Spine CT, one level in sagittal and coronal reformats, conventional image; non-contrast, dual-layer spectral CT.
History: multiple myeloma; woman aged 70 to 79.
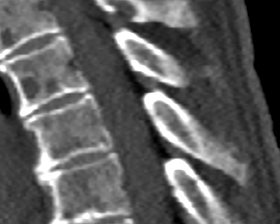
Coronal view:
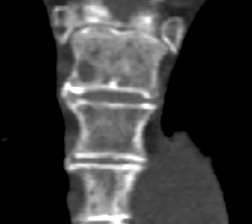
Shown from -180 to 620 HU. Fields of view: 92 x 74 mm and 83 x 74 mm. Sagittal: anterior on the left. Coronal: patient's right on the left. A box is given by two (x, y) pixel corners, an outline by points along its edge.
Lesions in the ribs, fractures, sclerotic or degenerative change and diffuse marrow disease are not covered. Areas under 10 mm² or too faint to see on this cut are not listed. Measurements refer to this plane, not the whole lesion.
Thoracic spine.
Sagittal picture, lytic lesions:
- Focal osteolytic lesion, 0.5 x 0.4 cm, at (2, 30)-(13, 45).
- Focal osteolytic lesion, 0.8 x 0.6 cm, seen as 2 separate areas, of which the first was measured, (23, 77)-(40, 99) and (47, 78)-(58, 92).
- Focal osteolytic lesion, 1.1 x 0.6 cm, at (53, 137)-(81, 157).
- Focal osteolytic lesion, 0.6 x 0.4 cm, at (74, 175)-(87, 190).
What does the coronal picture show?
- Focal osteolytic lesion, 0.7 x 0.5 cm, at (79, 60)-(95, 81).
- Focal osteolytic lesion, 1.3 x 0.5 cm, at (94, 137)-(131, 152).
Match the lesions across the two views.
The lesion at (53, 137)-(81, 157) (sagittal) is the one at (94, 137)-(131, 152) (coronal): 9 mm front to back, 12 mm side to side, 7 mm tall.